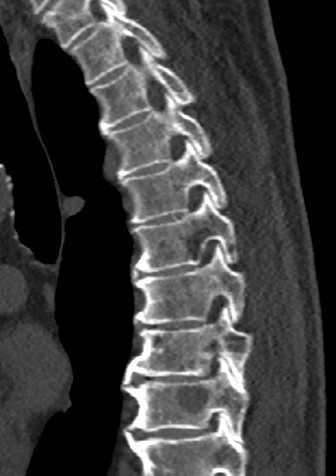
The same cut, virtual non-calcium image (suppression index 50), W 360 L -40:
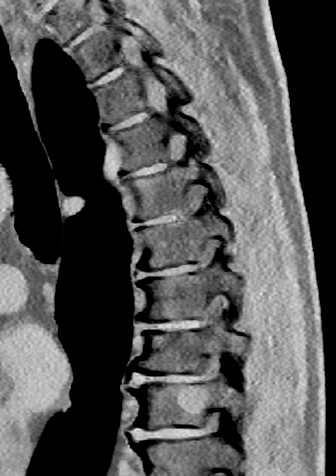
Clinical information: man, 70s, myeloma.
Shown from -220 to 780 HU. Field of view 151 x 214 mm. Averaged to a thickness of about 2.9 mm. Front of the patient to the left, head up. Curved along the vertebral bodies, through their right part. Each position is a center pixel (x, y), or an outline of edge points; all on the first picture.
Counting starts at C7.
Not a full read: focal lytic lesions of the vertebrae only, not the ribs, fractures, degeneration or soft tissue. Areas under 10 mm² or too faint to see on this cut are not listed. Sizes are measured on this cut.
First image: sagittal reconstruction of a spine CT, standard (polyenergetic) image; non-contrast, dual-layer spectral CT.
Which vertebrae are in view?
Levels shown: C7 to T10.
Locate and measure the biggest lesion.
Focal lytic lesion, 1.6 x 1.0 cm, outline (201, 228) (207, 228) (215, 233) (209, 234) (201, 241) (198, 247) (200, 252) (195, 259) (192, 259) (192, 255) (189, 252) (184, 238).
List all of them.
- Focal lytic lesion, 1.6 x 1.0 cm, outline (201, 228) (207, 228) (215, 233) (209, 234) (201, 241) (198, 247) (200, 252) (195, 259) (192, 259) (192, 255) (189, 252) (184, 238).
- Focal lytic lesion, 1.4 x 1.3 cm, at center (192, 399).